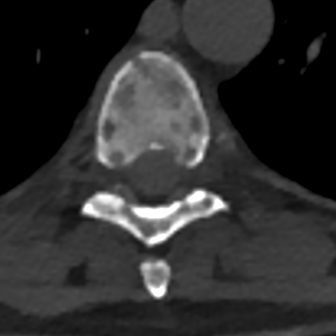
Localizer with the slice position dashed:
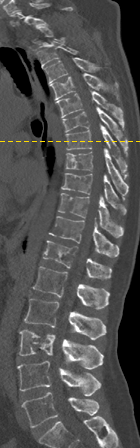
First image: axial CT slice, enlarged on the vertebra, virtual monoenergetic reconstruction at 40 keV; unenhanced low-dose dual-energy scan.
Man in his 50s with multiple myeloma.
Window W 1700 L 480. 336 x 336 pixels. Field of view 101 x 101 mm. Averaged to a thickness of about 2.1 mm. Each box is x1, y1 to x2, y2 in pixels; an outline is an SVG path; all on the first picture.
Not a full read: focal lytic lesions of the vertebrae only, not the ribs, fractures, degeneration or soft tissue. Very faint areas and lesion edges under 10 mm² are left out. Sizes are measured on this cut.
The slice cuts parts of T6 and T7.
Vertebra: x1=82 y1=52 x2=224 y2=246.
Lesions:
Focal lytic lesion, 6 mm, at x1=103 y1=120 x2=114 y2=138. Focal lytic lesion, 7 mm, seen as 2 separate areas, of which the first was measured, x1=115 y1=84 x2=133 y2=106 and x1=134 y1=58 x2=150 y2=76. 5 mm focal lytic lesion, at x1=190 y1=117 x2=198 y2=132.
Summary: three focal lytic lesions.